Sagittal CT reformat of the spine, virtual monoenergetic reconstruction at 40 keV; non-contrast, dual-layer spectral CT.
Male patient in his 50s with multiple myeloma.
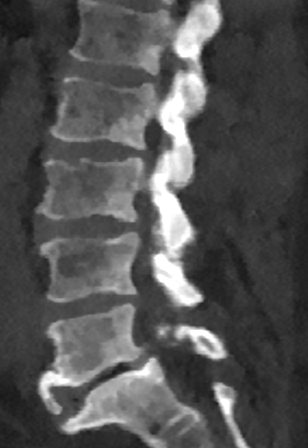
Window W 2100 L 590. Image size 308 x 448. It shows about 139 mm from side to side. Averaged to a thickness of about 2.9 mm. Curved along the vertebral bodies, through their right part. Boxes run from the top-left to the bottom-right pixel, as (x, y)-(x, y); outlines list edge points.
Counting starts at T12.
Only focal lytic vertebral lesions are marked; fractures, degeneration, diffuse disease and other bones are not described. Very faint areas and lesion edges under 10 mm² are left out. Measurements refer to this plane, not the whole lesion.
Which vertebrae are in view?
The image shows T12 to L5.
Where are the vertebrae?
T12: (162, 0)-(220, 38); L1: (71, 0)-(205, 114); L2: (51, 72)-(194, 186); L3: (37, 149)-(192, 258); L4: (41, 231)-(202, 304); L5: (41, 304)-(224, 385)
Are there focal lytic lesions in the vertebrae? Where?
- 18 mm focal osteolytic lesion, outline (89, 165) (102, 169) (104, 173) (110, 174) (111, 180) (107, 181) (106, 176) (89, 179) (87, 183) (94, 188) (90, 192) (83, 192) (82, 184) (73, 174) (74, 172) (83, 172) (87, 170).
- 18 mm focal osteolytic lesion, at (58, 253)-(96, 277).